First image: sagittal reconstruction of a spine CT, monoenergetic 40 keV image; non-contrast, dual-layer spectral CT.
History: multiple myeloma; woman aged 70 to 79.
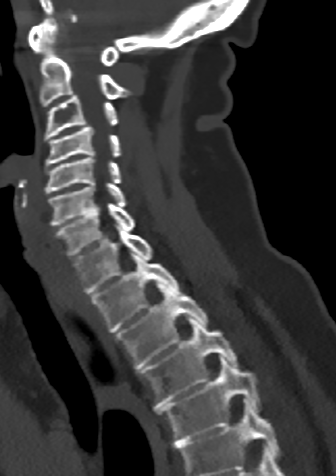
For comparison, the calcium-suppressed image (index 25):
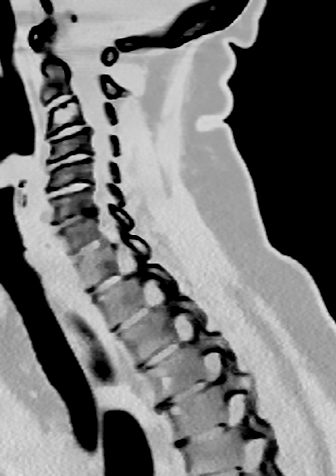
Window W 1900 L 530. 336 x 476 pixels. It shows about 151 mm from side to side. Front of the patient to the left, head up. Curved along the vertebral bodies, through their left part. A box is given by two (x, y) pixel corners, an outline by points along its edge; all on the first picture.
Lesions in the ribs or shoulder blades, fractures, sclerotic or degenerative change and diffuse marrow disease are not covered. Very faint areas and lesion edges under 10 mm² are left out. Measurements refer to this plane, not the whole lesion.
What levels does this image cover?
Vertebrae in view: C1 to T7.
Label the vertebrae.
C1: (29, 23)-(118, 65)
C2: (40, 56)-(126, 105)
C3: (46, 96)-(117, 139)
C4: (46, 126)-(120, 164)
C5: (46, 158)-(120, 193)
C6: (48, 184)-(124, 225)
C7: (57, 204)-(134, 255)
T1: (75, 232)-(151, 291)
T2: (92, 258)-(180, 331)
T3: (117, 284)-(207, 368)
T4: (142, 319)-(237, 407)
T5: (158, 358)-(259, 436)
T6: (175, 401)-(278, 475)
T7: (238, 448)-(284, 475)
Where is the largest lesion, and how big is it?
1.1 x 0.6 cm osteolytic lesion, at (55, 104)-(74, 122).
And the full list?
- 1.1 x 0.6 cm osteolytic lesion, at (55, 104)-(74, 122).
- 0.4 x 0.3 cm osteolytic lesion, at (162, 377)-(170, 384).
- 0.8 x 0.4 cm osteolytic lesion, at (171, 407)-(186, 419).